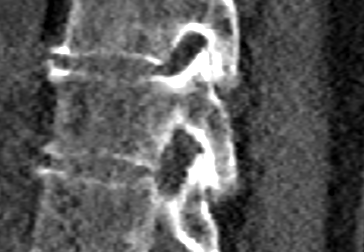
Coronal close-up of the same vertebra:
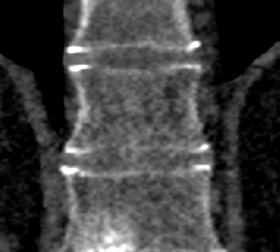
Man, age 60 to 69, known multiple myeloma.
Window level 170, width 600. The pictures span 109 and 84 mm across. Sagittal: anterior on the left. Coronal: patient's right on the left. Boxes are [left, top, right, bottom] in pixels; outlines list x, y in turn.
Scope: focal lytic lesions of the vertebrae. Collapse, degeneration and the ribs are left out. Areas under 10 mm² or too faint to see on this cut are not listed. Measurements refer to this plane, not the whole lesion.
Sagittal and coronal CT close-ups of one vertebra, conventional image; low-dose, no contrast.
The pictures show the thoracic spine.
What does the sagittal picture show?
- 1.6 x 0.7 cm lytic lesion, outline [70, 81, 90, 82, 85, 86, 84, 94, 87, 114, 77, 132, 70, 124, 79, 115, 80, 106, 73, 103, 73, 94, 78, 88, 67, 83].
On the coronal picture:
1.7 x 0.8 cm lytic lesion, outline [180, 69, 191, 70, 193, 79, 189, 84, 180, 82, 177, 87, 175, 109, 183, 116, 177, 122, 167, 121, 169, 103, 163, 96, 163, 89, 166, 77].
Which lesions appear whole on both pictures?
Sagittal [67, 81, 90, 132] matches coronal [163, 69, 193, 122]; AP 7 mm, transverse 9 mm, craniocaudal 16 mm.